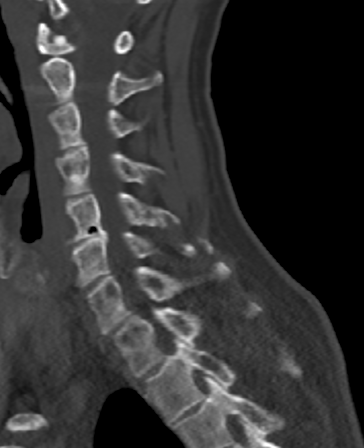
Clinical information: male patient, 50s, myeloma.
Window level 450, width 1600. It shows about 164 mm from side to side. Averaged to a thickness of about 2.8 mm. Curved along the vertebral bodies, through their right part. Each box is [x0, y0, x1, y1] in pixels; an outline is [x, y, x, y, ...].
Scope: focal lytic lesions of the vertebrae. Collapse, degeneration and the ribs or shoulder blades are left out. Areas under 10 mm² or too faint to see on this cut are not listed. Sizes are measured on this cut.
Spine CT, sagittal reformat, conventional reconstruction; low-dose technique without contrast.
Vertebrae in view: C1 to T4.
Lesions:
- 0.5 x 0.3 cm lytic lesion, at [106, 285, 115, 295].
- 0.9 x 0.4 cm lytic lesion, at [203, 357, 218, 370].